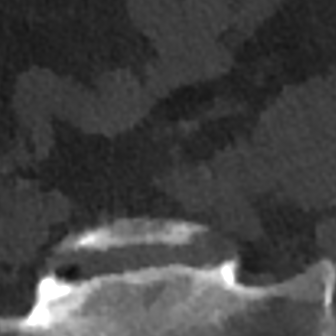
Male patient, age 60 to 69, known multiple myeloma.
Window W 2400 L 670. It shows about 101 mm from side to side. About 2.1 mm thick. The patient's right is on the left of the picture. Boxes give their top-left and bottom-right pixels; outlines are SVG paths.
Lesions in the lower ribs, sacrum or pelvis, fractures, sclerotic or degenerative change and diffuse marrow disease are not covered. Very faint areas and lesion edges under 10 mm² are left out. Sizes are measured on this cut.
Axial CT of the spine, zoomed in, virtual monoenergetic reconstruction at 40 keV; unenhanced low-dose dual-energy scan.
Region: lumbar spine.
Findings:
No lytic lesion was outlined on this cut.